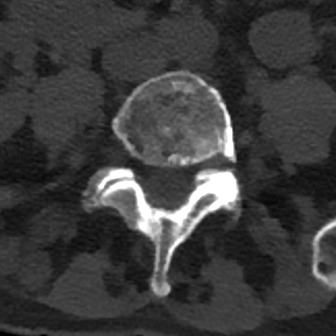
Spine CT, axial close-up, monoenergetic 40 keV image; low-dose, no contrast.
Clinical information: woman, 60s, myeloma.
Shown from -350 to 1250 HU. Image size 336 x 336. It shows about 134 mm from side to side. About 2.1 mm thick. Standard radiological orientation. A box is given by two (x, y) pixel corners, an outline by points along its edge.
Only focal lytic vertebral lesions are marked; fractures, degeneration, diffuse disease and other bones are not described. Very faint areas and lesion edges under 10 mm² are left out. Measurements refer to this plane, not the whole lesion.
Region: lumbar spine.
The vertebra's cross-section is at (102, 71)-(233, 294).
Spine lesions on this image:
| Finding | Size | Location |
|---|---|---|
| focal osteolytic lesion | 0.8 x 0.4 cm | (128, 138)-(142, 151) |